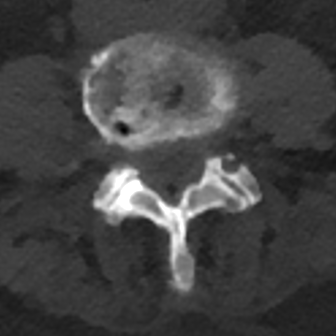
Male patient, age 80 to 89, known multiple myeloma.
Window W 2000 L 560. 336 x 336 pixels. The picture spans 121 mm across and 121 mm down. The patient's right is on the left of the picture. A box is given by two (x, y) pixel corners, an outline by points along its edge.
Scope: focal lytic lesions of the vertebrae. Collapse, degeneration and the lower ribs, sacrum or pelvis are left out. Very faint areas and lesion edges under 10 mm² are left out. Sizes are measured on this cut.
Transverse CT image centered on the spine, monoenergetic 40 keV image; low-dose, no contrast.
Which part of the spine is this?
Region: lumbar spine.
The vertebra's cross-section is at (83, 36)-(245, 290).
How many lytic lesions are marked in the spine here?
One osteolytic lesion.
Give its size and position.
0.5 x 0.3 cm osteolytic lesion, at (116, 123)-(127, 133).